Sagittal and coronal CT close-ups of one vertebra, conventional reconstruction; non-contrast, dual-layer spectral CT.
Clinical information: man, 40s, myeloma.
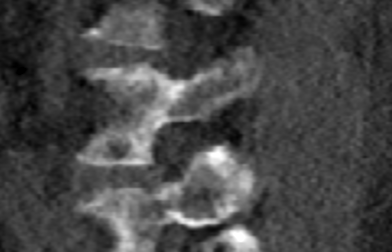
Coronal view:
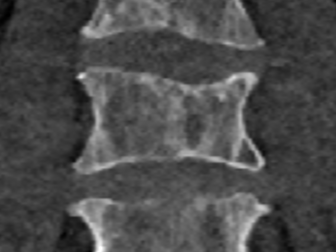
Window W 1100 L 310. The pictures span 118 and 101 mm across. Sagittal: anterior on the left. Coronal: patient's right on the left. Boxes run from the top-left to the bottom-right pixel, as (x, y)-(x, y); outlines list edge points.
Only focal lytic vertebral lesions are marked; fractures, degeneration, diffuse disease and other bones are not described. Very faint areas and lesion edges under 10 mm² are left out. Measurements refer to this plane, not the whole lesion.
The pictures show the lumbar spine.
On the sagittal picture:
[{"label": "focal lytic lesion", "size": "6 by 5 mm", "location": "(109, 140)-(128, 158)"},
{"label": "focal lytic lesion", "size": "6 by 4 mm", "location": "(145, 202)-(163, 215)"},
{"label": "focal lytic lesion", "size": "8 by 4 mm", "location": "(185, 188)-(209, 204)"}]
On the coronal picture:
[{"label": "focal lytic lesion", "size": "partly shown", "location": "(171, 0)-(225, 30)"},
{"label": "focal lytic lesion", "size": "8 by 5 mm", "location": "(184, 115)-(202, 142)"},
{"label": "focal lytic lesion", "size": "11 by 6 mm", "location": "outline (206, 91) (211, 91) (220, 102) (234, 101) (235, 106) (229, 118) (226, 118) (224, 108) (210, 106) (208, 98) (204, 95)"},
{"label": "focal lytic lesion", "size": "6 by 4 mm", "location": "(239, 145)-(254, 162)"},
{"label": "focal lytic lesion", "size": "8 by 6 mm", "location": "(127, 211)-(152, 233)"},
{"label": "focal lytic lesion", "size": "11 by 7 mm", "location": "(200, 205)-(222, 239)"}]
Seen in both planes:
Sagittal (109, 140)-(128, 158) matches coronal (239, 145)-(254, 162); AP 6 mm, transverse 5 mm, craniocaudal 6 mm.